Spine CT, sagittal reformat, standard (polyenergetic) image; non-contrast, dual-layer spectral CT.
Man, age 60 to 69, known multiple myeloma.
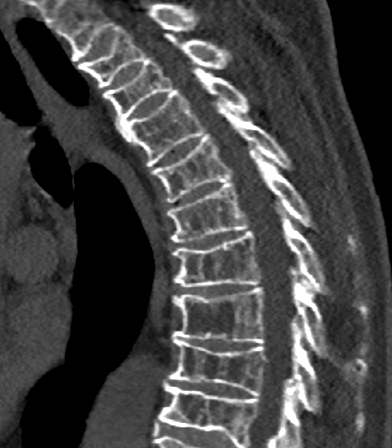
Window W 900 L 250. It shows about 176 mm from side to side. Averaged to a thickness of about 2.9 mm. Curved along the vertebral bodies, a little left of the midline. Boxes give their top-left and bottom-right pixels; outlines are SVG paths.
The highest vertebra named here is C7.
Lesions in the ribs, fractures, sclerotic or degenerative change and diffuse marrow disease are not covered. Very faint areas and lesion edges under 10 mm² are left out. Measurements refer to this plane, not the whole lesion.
Levels shown: C7 to T11.
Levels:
C7: x1=22 y1=0 x2=66 y2=23
T1: x1=52 y1=0 x2=110 y2=59
T2: x1=79 y1=4 x2=195 y2=87
T3: x1=104 y1=36 x2=225 y2=128
T4: x1=120 y1=70 x2=249 y2=164
T5: x1=153 y1=106 x2=290 y2=200
T6: x1=168 y1=150 x2=312 y2=240
T7: x1=174 y1=214 x2=366 y2=315
T8: x1=172 y1=269 x2=364 y2=370
T9: x1=170 y1=324 x2=362 y2=424
T10: x1=155 y1=386 x2=301 y2=447
T11: x1=155 y1=437 x2=275 y2=447
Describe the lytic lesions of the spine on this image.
- Focal lytic lesion, 6 mm, at x1=97 y1=64 x2=110 y2=72.
- Focal lytic lesion, 6 mm, at x1=113 y1=54 x2=121 y2=64.
- Focal lytic lesion, 10 mm, at x1=114 y1=92 x2=134 y2=108.
- Focal lytic lesion, 5 mm, at x1=148 y1=73 x2=158 y2=81.
- Focal lytic lesion, 18 mm, outline M161 116L167 117L173 123L175 126V133L166 137L164 142L159 146L147 141H142L137 136L135 127L137 125L144 126L147 122L153 123L155 118Z.
- Focal lytic lesion, 11 mm, seen as 2 separate areas, of which the first was measured, x1=187 y1=155 x2=206 y2=177 and x1=168 y1=173 x2=182 y2=194.
- Focal lytic lesion, 8 mm, at x1=189 y1=218 x2=201 y2=233.
- Focal lytic lesion, 6 mm, at x1=220 y1=211 x2=229 y2=223.
- Focal lytic lesion, 13 mm, seen as 3 separate areas, of which the first was measured, outline M223 251L232 253V259L236 265L234 276L229 278L224 277L226 272L222 269Z, x1=202 y1=254 x2=214 y2=279 and x1=187 y1=255 x2=197 y2=274.
- Focal lytic lesion, 24 mm, outline M224 302H230L234 309V325L230 332H212L209 330L192 334L187 330L189 308L194 303L199 306L202 312L208 310L205 305H209L210 310L213 312Z.
- Focal lytic lesion, 11 mm, seen as 3 separate areas, of which the first was measured, outline M234 358H241L245 362L237 381H233L226 377L228 363Z, outline M208 355H214L219 359L217 374L214 378L207 377L202 371Z and x1=185 y1=349 x2=195 y2=373.
- Focal lytic lesion, 13 mm, seen as 3 separate areas, of which the first was measured, outline M182 395L199 397L204 403L203 406L199 408V413L192 422L183 410L181 403Z, x1=209 y1=401 x2=220 y2=409 and x1=224 y1=406 x2=232 y2=414.